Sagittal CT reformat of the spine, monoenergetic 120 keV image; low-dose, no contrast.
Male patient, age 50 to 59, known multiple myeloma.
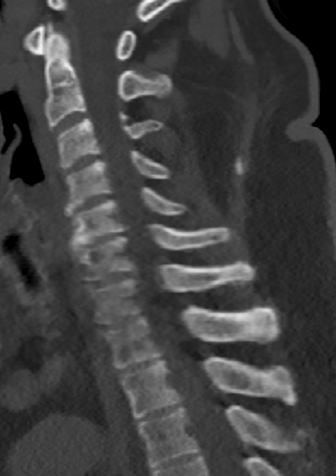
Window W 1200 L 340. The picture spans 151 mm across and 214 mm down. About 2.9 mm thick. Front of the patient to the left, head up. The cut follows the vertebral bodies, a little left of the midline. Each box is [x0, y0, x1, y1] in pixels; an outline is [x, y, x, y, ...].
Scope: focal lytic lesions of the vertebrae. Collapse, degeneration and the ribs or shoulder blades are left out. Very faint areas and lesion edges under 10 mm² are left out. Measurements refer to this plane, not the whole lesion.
Levels shown: C1 to T4.
Vertebrae:
C1: [25, 26, 135, 59]
C2: [45, 32, 172, 125]
C3: [58, 112, 163, 167]
C4: [66, 151, 169, 213]
C5: [71, 187, 185, 247]
C6: [73, 224, 230, 280]
C7: [90, 262, 254, 324]
T1: [105, 306, 279, 368]
T2: [121, 356, 295, 417]
T3: [138, 406, 298, 466]
T4: [153, 457, 280, 475]
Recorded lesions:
[{"label": "lytic lesion", "size": "7 x 5 mm", "location": "seen as 2 separate areas, of which the first was measured, [118, 345, 130, 360] and [132, 341, 141, 348]"},
{"label": "lytic lesion", "size": "5 x 4 mm", "location": "[157, 431, 165, 439]"}]